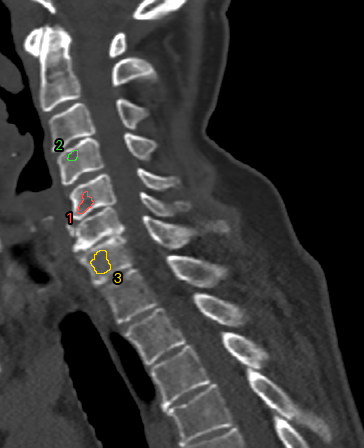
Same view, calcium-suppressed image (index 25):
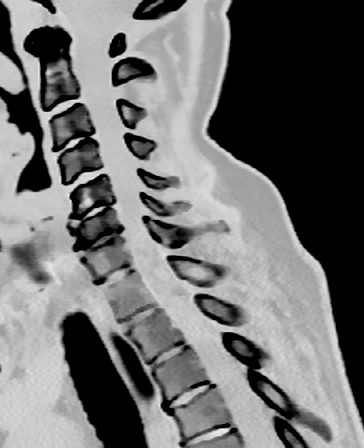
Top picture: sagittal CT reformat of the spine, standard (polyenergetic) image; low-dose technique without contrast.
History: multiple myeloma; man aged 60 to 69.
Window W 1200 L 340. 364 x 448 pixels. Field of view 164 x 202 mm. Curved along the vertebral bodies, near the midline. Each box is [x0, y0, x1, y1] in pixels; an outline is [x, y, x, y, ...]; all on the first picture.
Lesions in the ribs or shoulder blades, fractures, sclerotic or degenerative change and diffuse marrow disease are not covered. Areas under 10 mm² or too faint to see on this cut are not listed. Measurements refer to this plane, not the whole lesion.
The image shows C1 to T5.
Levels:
C1: [25, 28, 126, 56]; C2: [38, 26, 153, 111]; C3: [49, 98, 147, 152]; C4: [57, 133, 157, 184]; C5: [70, 168, 179, 219]; C6: [68, 194, 189, 251]; C7: [79, 215, 225, 284]; T1: [104, 255, 221, 323]; T2: [125, 294, 242, 363]; T3: [150, 332, 261, 408]; T4: [167, 371, 327, 446]; T5: [189, 418, 308, 447]
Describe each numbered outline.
1. Focal lytic lesion, 10 x 5 mm, at [78, 192, 92, 212].
2. Focal lytic lesion, 5 x 3 mm, at [68, 151, 76, 159].
3. Focal lytic lesion, 10 x 8 mm, at [91, 251, 109, 272]; mean about 150 HU.